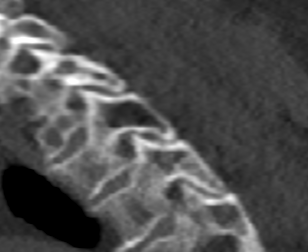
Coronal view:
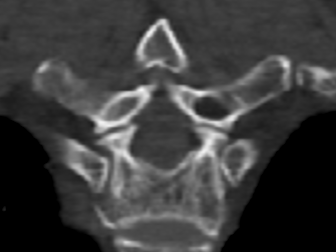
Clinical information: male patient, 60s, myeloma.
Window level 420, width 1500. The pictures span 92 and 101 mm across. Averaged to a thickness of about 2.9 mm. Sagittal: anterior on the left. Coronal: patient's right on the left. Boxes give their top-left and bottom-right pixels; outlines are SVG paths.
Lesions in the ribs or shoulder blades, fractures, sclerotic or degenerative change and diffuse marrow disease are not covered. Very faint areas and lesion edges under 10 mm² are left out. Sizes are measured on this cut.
Two enlarged CT reformats of a vertebra, sagittal then coronal, conventional image; low-dose technique without contrast.
The pictures show the cervical and thoracic spine.
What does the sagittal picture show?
13 by 7 mm lytic lesion, at x1=109 y1=103 x2=153 y2=126; about -100 HU inside.
8 by 5 mm lytic lesion, at x1=125 y1=199 x2=150 y2=222.
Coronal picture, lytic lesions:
- 10 by 6 mm lytic lesion, at x1=195 y1=97 x2=226 y2=116; about -120 HU inside.
- 16 by 9 mm lytic lesion, outline M152 175L161 179L178 176L179 180H174L168 185L170 193L180 184L183 187L178 201L168 202L164 194L158 192L149 196L146 206L141 202H132V199L145 193L154 183L150 179Z; about 80 HU inside.
- 8 by 5 mm lytic lesion, at x1=199 y1=193 x2=217 y2=216.
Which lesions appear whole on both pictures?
The lesion at x1=109 y1=103 x2=153 y2=126 (sagittal) is the one at x1=195 y1=97 x2=226 y2=116 (coronal).
Sagittal x1=125 y1=199 x2=150 y2=222 matches coronal x1=199 y1=193 x2=217 y2=216.